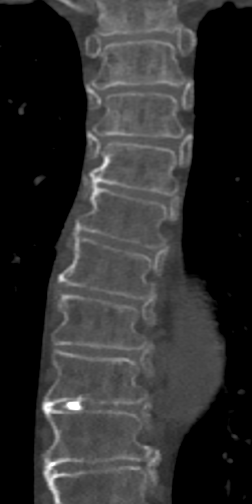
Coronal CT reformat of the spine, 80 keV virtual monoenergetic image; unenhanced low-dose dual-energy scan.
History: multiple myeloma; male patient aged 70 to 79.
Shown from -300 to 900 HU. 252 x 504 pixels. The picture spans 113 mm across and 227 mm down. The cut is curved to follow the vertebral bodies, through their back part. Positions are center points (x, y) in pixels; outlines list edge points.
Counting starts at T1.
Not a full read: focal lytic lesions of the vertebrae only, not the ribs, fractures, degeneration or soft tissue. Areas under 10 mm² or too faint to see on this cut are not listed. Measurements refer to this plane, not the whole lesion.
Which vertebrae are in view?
The image shows T1 to T10.
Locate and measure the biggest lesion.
9 by 7 mm focal osteolytic lesion, at center (75, 315).
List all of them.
5 by 2 mm focal osteolytic lesion, at center (110, 58).
9 by 7 mm focal osteolytic lesion, at center (75, 315).
7 by 6 mm focal osteolytic lesion, in 2 parts (size of the first), center (74, 428) and center (76, 487).